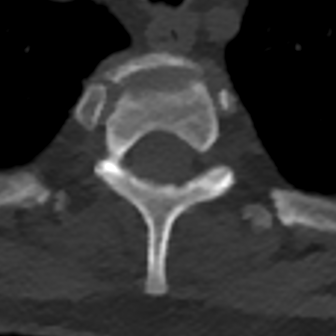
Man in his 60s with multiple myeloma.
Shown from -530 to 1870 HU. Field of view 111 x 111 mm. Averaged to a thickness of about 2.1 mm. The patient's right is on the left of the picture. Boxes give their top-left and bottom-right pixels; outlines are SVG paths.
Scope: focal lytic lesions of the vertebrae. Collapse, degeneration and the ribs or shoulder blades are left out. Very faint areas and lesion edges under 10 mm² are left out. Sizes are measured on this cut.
Spine CT, axial close-up, virtual monoenergetic reconstruction at 40 keV; non-contrast, dual-layer spectral CT.
Thoracic spine.
Vertebra: x1=94 y1=81 x2=232 y2=292.
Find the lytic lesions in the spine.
No focal lytic lesion is marked on this image.